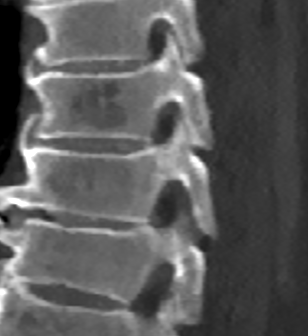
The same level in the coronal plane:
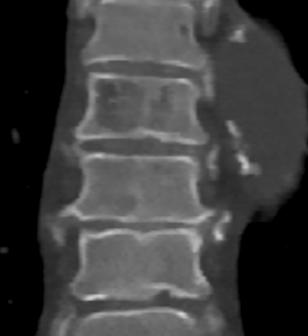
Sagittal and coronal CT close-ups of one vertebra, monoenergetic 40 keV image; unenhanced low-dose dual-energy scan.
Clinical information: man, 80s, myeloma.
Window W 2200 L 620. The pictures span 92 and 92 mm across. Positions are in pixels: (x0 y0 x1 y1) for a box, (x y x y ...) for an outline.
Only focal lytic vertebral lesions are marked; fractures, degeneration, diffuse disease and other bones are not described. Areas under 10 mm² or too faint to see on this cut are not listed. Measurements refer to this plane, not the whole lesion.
Region: thoracic spine.
The pictures are centered on T6. Also in view: T5, T7, T8 and T9.
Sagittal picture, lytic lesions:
- 15 mm osteolytic lesion, in 2 parts (size of the first), outline (112 82 117 84 118 91 108 98 100 95 97 98 97 109 86 107 78 112 73 107 73 102 77 98 83 98 93 86 101 90) and (103 102 125 125).
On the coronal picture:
14 mm osteolytic lesion, at (95 81 121 125).